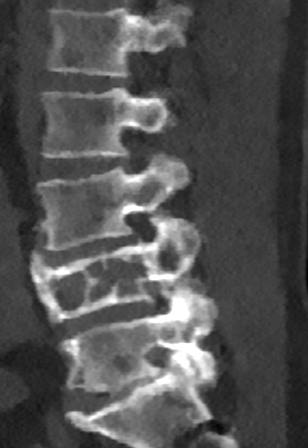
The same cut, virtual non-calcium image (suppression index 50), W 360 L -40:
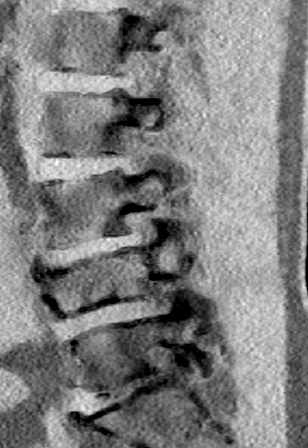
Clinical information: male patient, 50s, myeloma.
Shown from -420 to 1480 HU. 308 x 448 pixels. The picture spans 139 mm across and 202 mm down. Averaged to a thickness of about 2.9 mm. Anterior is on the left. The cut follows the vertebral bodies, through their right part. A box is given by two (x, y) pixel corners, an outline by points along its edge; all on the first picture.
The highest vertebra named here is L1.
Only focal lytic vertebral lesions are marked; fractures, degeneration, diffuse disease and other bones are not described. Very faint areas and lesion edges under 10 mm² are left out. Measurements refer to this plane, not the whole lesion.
Top picture: sagittal reconstruction of a spine CT, virtual monoenergetic reconstruction at 40 keV; low-dose technique without contrast.
Vertebrae in view: L1 to L5.
Lesions:
1.1 x 0.7 cm focal osteolytic lesion, in 2 parts (size of the first), (86, 185)-(105, 207) and (93, 214)-(102, 221). 1.8 x 1.4 cm focal osteolytic lesion, at (54, 272)-(85, 309). 2.9 x 1.8 cm focal osteolytic lesion, outline (134, 257) (142, 259) (140, 263) (146, 270) (145, 275) (133, 279) (135, 292) (121, 295) (119, 283) (115, 281) (109, 287) (107, 295) (93, 299) (90, 295) (91, 289) (102, 284) (103, 280) (99, 276) (93, 275) (86, 267) (99, 262) (106, 270) (108, 259) (131, 262). 1.1 x 0.8 cm focal osteolytic lesion, at (160, 250)-(178, 271).
In all, four focal osteolytic lesions on this image. The largest measures 2.9 x 1.8 cm.